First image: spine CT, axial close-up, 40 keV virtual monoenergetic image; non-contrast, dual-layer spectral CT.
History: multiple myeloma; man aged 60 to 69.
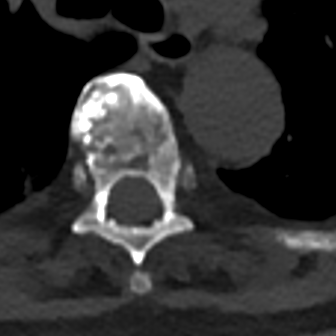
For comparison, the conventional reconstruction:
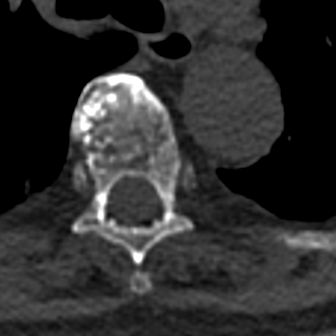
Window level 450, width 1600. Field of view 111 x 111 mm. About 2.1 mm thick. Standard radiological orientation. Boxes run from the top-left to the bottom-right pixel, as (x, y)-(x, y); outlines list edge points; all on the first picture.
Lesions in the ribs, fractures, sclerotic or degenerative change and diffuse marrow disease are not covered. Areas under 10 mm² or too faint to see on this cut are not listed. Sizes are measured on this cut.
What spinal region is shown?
The slice lies in the thoracic spine.
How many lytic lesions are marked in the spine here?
One focal lytic lesion.
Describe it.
- 6 by 4 mm focal lytic lesion, at (128, 155)-(144, 167).